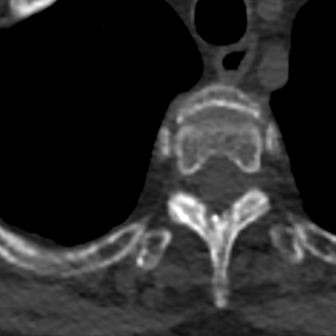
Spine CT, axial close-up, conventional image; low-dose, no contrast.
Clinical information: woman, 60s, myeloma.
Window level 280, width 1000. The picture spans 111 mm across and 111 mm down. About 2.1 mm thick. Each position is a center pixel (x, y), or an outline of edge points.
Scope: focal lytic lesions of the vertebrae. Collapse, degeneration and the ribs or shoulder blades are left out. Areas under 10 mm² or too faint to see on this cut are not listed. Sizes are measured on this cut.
The slice lies in the thoracic spine.
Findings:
No lytic lesion is recorded on this cut.